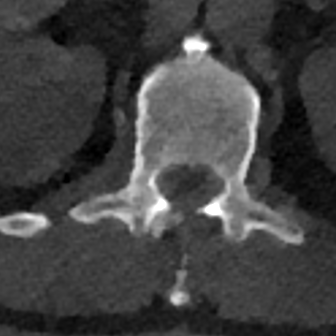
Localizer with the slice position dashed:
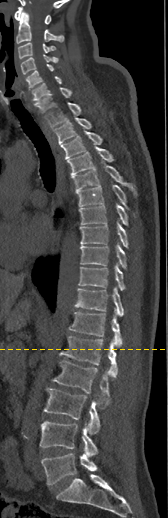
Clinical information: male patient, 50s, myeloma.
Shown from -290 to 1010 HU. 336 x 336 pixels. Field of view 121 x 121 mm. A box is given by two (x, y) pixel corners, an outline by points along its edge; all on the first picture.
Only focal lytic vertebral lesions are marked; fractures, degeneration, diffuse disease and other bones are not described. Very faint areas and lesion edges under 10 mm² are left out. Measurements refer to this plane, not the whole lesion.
First image: transverse CT image centered on the spine, 40 keV virtual monoenergetic image; unenhanced low-dose dual-energy scan.
Level: L1.
Findings:
No focal lytic lesion is marked on this image.